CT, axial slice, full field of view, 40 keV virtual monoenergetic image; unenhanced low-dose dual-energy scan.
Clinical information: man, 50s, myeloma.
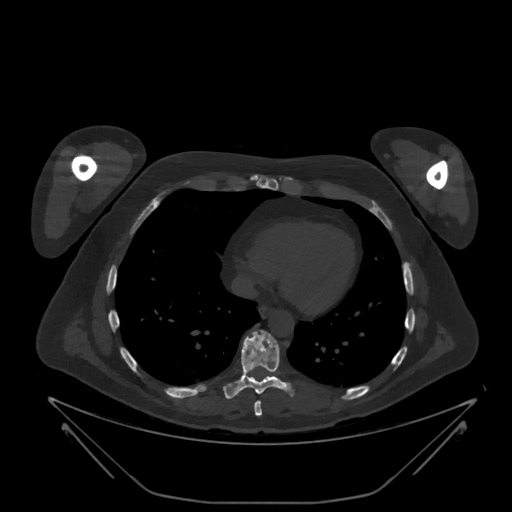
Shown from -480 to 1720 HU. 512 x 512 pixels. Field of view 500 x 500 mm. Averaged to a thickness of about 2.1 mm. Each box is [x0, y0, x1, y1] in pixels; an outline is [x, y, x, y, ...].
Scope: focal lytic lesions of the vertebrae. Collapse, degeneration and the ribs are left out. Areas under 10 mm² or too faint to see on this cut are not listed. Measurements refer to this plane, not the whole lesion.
Thoracic spine.
Levels in the slice: T9 and T10.
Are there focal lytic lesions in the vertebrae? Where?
| Label | Size on this cut | Position |
|---|---|---|
| lytic lesion | 6 mm | [246, 350, 250, 355] |
| lytic lesion | 5 mm | [249, 334, 252, 337] |
| lytic lesion | 9 mm | seen as 2 separate areas, of which the first was measured, [267, 361, 274, 368] and [262, 341, 268, 347] |